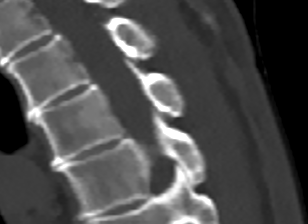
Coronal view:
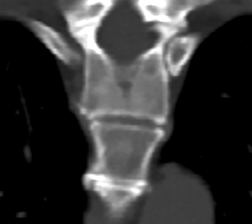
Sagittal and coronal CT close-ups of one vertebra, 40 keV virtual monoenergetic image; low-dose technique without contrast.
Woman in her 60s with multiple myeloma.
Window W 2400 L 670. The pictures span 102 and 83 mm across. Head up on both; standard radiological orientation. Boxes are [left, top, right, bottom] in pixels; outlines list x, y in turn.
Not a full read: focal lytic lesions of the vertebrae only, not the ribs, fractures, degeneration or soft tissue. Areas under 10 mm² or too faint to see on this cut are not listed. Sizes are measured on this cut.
Thoracic spine.
The pictures are centered on T4. Also in view: T2, T3, T5 and T6.
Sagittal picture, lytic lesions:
No lytic lesion was outlined on this cut.
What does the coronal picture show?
No focal lytic lesion is marked on this image.